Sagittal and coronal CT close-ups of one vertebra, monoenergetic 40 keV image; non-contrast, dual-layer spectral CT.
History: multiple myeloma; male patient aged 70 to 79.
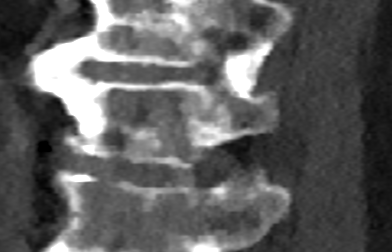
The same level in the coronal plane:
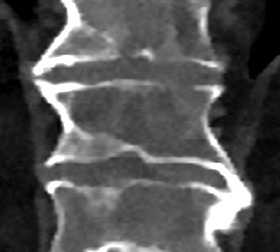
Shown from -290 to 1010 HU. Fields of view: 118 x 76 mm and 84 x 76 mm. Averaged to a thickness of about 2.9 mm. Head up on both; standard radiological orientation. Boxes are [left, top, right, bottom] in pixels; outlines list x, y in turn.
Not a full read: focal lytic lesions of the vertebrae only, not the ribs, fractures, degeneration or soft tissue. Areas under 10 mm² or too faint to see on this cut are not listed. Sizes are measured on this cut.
The pictures show the thoracic spine.
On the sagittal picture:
Lytic lesion, 8 by 6 mm, at [104, 128, 125, 150].
Lytic lesion, 6 by 4 mm, at [133, 104, 148, 122].
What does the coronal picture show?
Lytic lesion, partly visible, at [172, 0, 197, 53].
Lytic lesion, 8 by 5 mm, at [74, 105, 99, 122].
Lytic lesion, 7 by 2 mm, at [116, 216, 138, 224].
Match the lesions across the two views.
Sagittal [133, 104, 148, 122] matches coronal [74, 105, 99, 122]; AP 5 mm, transverse 8 mm, craniocaudal 6 mm.